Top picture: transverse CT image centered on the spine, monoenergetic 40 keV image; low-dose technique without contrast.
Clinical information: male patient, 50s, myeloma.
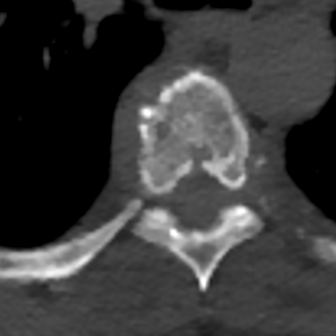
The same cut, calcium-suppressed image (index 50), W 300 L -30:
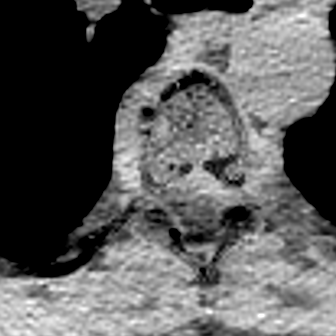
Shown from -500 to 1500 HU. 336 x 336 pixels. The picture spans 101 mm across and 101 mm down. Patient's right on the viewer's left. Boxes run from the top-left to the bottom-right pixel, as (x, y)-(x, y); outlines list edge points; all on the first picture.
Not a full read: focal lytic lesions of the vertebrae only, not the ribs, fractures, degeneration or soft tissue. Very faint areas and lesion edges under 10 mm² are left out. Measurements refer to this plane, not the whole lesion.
The slice lies in the thoracic spine.
The slice cuts parts of T5 and T6.
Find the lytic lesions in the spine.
6 mm focal osteolytic lesion, at (155, 122)-(169, 140).